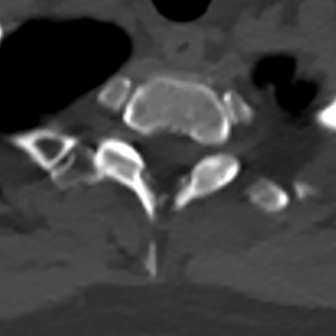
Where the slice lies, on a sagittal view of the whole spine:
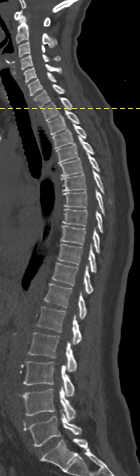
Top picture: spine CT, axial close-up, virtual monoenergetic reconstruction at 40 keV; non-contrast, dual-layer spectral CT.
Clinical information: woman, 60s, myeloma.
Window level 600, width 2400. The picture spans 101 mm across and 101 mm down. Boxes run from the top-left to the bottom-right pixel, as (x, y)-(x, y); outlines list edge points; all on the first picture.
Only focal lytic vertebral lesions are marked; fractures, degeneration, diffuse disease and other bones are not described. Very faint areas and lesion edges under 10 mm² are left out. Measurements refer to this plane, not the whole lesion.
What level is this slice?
The slice cuts parts of T1 and T2.
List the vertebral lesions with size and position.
No lytic lesion was outlined on this cut.